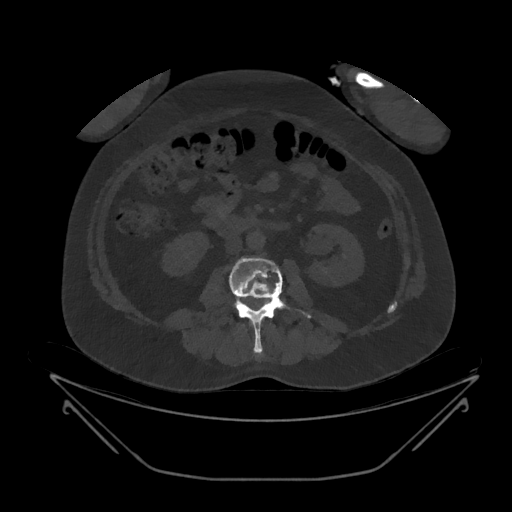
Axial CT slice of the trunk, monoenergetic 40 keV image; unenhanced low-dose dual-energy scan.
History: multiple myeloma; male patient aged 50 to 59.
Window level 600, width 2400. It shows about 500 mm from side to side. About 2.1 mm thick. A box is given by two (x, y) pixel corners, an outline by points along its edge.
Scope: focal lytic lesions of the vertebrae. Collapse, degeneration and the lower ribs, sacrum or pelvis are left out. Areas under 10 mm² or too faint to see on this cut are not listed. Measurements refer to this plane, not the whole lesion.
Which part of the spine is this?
The slice lies in the lumbar spine.
Vertebra: (229, 258)-(310, 352).
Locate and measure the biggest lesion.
3.3 x 2.2 cm focal lytic lesion, outline (268, 271) (276, 273) (278, 277) (278, 281) (274, 283) (275, 287) (272, 289) (271, 293) (269, 292) (269, 288) (266, 283) (261, 283) (257, 280) (254, 280) (250, 289) (248, 289) (248, 282) (252, 280) (256, 276) (256, 274) (260, 273) (262, 277) (267, 278) (271, 276) (270, 274) (267, 274).
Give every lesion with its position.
- 3.3 x 2.2 cm focal lytic lesion, outline (268, 271) (276, 273) (278, 277) (278, 281) (274, 283) (275, 287) (272, 289) (271, 293) (269, 292) (269, 288) (266, 283) (261, 283) (257, 280) (254, 280) (250, 289) (248, 289) (248, 282) (252, 280) (256, 276) (256, 274) (260, 273) (262, 277) (267, 278) (271, 276) (270, 274) (267, 274).
- 0.7 x 0.5 cm focal lytic lesion, at (255, 289)-(261, 293).